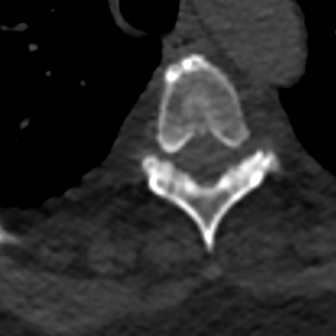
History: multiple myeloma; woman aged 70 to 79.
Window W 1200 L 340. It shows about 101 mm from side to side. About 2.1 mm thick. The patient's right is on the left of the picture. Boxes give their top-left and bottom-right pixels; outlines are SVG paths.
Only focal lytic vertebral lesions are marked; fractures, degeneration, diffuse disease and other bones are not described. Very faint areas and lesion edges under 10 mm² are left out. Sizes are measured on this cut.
Spine CT, axial close-up, conventional image; low-dose, no contrast.
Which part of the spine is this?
The slice lies in the thoracic spine.
The vertebra's cross-section is at x1=149 y1=55 x2=264 y2=244.
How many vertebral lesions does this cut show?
One lytic lesion.
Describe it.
- 13 by 10 mm lytic lesion, outline M180 84L190 85V92L181 101V111L186 116H193L195 108L199 107L203 114L202 122H190L186 125H173L170 122L174 117L169 111V98Z; attenuation near 140 HU.